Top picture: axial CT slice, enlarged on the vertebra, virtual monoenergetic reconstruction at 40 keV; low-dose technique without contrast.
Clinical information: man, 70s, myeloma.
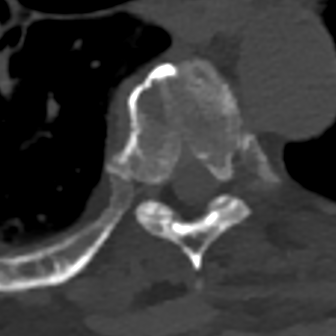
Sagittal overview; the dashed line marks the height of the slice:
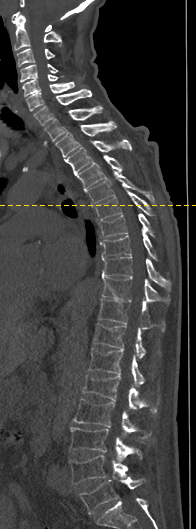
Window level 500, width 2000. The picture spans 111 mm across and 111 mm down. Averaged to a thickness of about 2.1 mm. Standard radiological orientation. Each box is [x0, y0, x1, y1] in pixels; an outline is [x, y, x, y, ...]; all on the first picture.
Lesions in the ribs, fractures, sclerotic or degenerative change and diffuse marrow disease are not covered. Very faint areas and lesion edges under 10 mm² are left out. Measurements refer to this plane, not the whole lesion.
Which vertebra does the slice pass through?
The slice cuts parts of T6 and T7.
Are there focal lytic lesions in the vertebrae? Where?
- Lytic lesion, 13 x 9 mm, outline [155, 85, 159, 88, 159, 96, 162, 100, 162, 111, 165, 115, 163, 122, 150, 119, 137, 106, 140, 94].